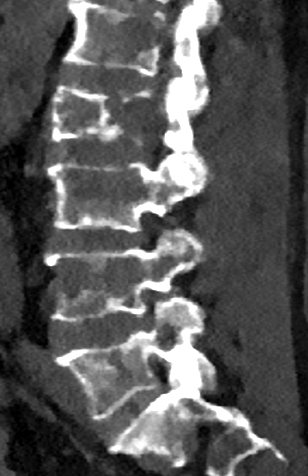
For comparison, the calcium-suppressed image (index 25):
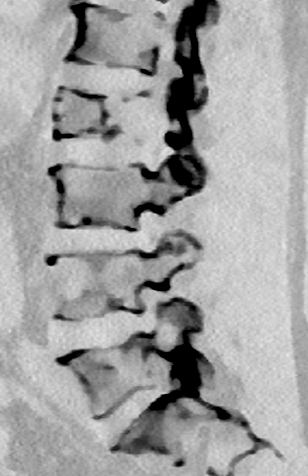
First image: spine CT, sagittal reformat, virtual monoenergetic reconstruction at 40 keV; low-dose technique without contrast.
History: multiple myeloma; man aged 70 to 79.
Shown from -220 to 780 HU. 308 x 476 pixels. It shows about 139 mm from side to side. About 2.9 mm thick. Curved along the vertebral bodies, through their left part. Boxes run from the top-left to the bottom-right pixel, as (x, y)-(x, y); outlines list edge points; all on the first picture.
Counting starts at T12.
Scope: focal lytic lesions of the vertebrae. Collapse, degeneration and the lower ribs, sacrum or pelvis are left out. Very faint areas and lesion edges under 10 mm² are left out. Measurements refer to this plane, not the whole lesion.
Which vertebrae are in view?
Vertebrae in view: T12 to L5.
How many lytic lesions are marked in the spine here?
Five focal lytic lesions.
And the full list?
- 17 x 12 mm focal lytic lesion, outline (132, 18) (150, 22) (153, 26) (153, 33) (149, 39) (149, 48) (138, 51) (131, 44) (132, 42) (128, 36) (129, 27) (124, 22).
- 22 x 19 mm focal lytic lesion, in 2 parts (size of the first), outline (112, 96) (120, 98) (122, 103) (127, 103) (133, 98) (147, 98) (151, 101) (149, 108) (142, 117) (142, 132) (140, 134) (126, 137) (123, 134) (124, 130) (118, 123) (109, 123) (111, 115) (104, 102) and outline (70, 95) (96, 105) (99, 108) (97, 111) (99, 117) (91, 120) (83, 129) (71, 131) (66, 128) (59, 115) (59, 106).
- 37 x 16 mm focal lytic lesion, outline (124, 168) (137, 169) (142, 183) (147, 188) (146, 197) (125, 204) (122, 200) (112, 202) (111, 196) (81, 199) (74, 195) (74, 189) (80, 180) (72, 179) (68, 175) (70, 170) (116, 172).
- 24 x 19 mm focal lytic lesion, in 2 parts (size of the first), outline (130, 257) (140, 260) (140, 269) (144, 275) (140, 281) (129, 287) (129, 293) (134, 299) (131, 306) (128, 306) (124, 302) (128, 299) (129, 294) (113, 295) (111, 291) (106, 290) (104, 279) (100, 276) (104, 273) (107, 259) and outline (61, 258) (81, 258) (88, 264) (91, 273) (88, 276) (90, 281) (88, 287) (81, 289) (73, 298) (68, 298) (67, 294) (63, 291) (63, 277) (56, 268).
- 15 x 7 mm focal lytic lesion, outline (115, 350) (118, 350) (120, 353) (120, 359) (123, 365) (129, 370) (131, 377) (122, 380) (119, 376) (117, 367) (108, 362) (107, 357).